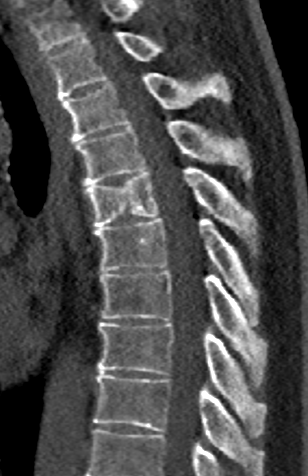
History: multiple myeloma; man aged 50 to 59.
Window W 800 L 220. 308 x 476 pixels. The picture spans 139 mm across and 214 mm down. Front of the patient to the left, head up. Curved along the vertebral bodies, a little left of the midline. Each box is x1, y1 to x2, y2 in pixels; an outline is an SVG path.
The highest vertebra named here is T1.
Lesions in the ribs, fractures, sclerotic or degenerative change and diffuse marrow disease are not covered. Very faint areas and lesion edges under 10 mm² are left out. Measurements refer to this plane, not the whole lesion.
Sagittal CT reformat of the spine, conventional reconstruction; low-dose, no contrast.
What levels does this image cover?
The image shows T1 to T10.
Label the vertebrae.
T1: x1=28 y1=0 x2=138 y2=50
T2: x1=48 y1=31 x2=159 y2=98
T3: x1=63 y1=73 x2=231 y2=140
T4: x1=76 y1=120 x2=251 y2=184
T5: x1=86 y1=167 x2=255 y2=242
T6: x1=95 y1=218 x2=257 y2=325
T7: x1=100 y1=271 x2=266 y2=385
T8: x1=97 y1=323 x2=266 y2=435
T9: x1=93 y1=374 x2=262 y2=475
T10: x1=85 y1=430 x2=220 y2=475
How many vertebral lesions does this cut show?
Two focal osteolytic lesions.
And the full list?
8 x 6 mm focal osteolytic lesion, at x1=124 y1=296 x2=141 y2=309.
6 x 5 mm focal osteolytic lesion, at x1=156 y1=383 x2=166 y2=395.